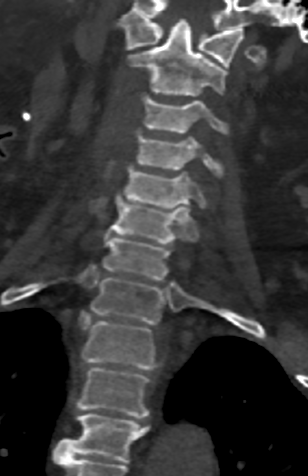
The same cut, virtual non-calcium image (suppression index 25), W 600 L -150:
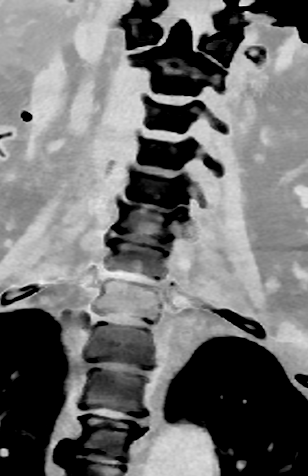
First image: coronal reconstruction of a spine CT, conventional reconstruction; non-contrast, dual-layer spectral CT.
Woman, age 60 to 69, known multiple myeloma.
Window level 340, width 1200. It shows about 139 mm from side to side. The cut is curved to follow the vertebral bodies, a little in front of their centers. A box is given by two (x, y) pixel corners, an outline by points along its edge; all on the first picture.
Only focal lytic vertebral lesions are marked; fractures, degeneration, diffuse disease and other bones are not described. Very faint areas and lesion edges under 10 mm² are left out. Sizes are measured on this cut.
Levels shown: C1 to T5.
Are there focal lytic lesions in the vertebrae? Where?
| Finding | Size | Location |
|---|---|---|
| lytic lesion | 7 x 4 mm | (191, 68)-(202, 79) |
| lytic lesion | 10 x 7 mm, attenuation near 80 HU | (136, 292)-(157, 306) |